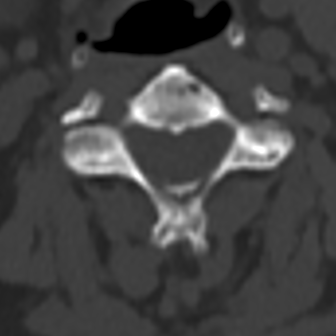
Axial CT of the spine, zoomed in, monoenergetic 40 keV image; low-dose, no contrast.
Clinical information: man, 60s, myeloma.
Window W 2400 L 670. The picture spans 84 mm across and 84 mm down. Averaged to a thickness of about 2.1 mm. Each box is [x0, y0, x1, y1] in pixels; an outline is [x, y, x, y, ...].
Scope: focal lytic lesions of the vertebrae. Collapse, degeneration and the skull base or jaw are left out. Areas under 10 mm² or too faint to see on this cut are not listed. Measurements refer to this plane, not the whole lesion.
The slice lies in the cervical spine.
The slice passes through C4.
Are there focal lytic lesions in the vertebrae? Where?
No focal lytic lesion is marked on this image.